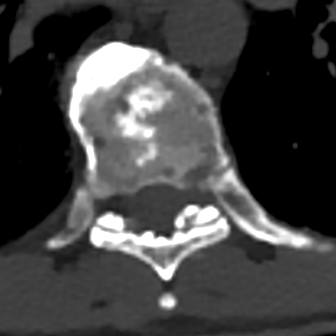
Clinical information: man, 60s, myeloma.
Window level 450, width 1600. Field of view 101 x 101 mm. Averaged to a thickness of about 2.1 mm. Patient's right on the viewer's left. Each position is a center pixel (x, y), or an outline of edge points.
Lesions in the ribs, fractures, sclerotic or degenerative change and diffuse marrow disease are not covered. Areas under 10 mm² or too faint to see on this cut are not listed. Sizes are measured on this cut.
Axial CT of the spine, zoomed in, 40 keV virtual monoenergetic image; low-dose, no contrast.
The slice lies in the thoracic spine.
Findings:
[{"label": "osteolytic lesion", "size": "8 x 4 mm", "location": "center (196, 173)"}]